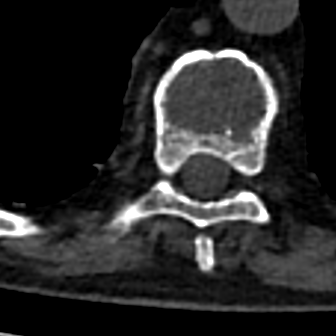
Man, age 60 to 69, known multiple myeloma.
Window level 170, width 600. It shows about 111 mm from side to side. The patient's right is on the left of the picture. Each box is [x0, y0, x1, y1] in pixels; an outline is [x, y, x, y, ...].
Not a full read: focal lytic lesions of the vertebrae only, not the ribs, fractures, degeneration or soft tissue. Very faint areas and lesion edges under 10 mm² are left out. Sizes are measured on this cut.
Spine CT, axial close-up, standard (polyenergetic) image; low-dose, no contrast.
The slice lies in the thoracic spine.
Levels in the slice: T8 and T9.
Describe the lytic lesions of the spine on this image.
| Finding | Size | Location |
|---|---|---|
| focal lytic lesion | 3.3 x 2.7 cm | outline [228, 58, 256, 75, 263, 96, 264, 113, 248, 129, 248, 140, 234, 141, 229, 127, 222, 133, 197, 133, 173, 124, 166, 117, 166, 91, 172, 81, 188, 66] |